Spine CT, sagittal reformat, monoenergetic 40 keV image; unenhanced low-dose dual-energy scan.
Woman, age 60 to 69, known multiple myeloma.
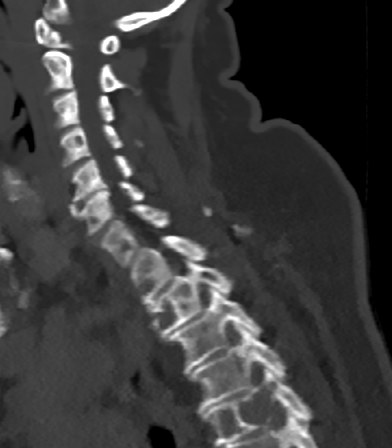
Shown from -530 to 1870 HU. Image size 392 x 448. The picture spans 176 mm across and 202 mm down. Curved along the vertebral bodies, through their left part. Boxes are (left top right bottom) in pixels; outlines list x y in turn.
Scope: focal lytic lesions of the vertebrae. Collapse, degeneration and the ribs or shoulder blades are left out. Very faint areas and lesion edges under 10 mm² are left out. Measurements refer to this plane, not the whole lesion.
The image shows C1 to T6.
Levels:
C1: (36 18 117 55)
C2: (43 51 120 92)
C3: (53 91 113 124)
C4: (61 124 120 164)
C5: (73 156 132 201)
C6: (70 182 144 234)
C7: (101 204 208 265)
T1: (131 236 204 303)
T2: (149 263 230 336)
T3: (169 290 260 372)
T4: (190 327 284 410)
T5: (204 370 308 445)
T6: (225 412 317 447)
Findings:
5 x 4 mm focal lytic lesion, at (122 241 130 250).
7 x 5 mm focal lytic lesion, at (140 279 152 292).
11 x 8 mm focal lytic lesion, at (159 302 176 326).
8 x 7 mm focal lytic lesion, at (195 338 212 355).
8 x 4 mm focal lytic lesion, at (217 364 232 372).
15 x 12 mm focal lytic lesion, in 2 parts (size of the first), (240 394 267 423) and (220 410 237 437).